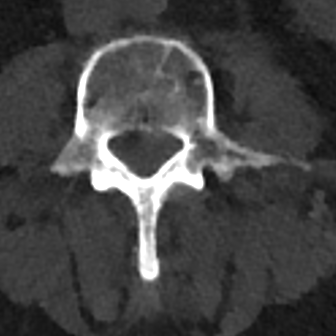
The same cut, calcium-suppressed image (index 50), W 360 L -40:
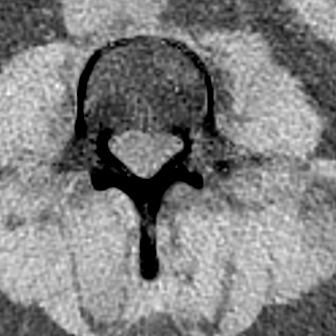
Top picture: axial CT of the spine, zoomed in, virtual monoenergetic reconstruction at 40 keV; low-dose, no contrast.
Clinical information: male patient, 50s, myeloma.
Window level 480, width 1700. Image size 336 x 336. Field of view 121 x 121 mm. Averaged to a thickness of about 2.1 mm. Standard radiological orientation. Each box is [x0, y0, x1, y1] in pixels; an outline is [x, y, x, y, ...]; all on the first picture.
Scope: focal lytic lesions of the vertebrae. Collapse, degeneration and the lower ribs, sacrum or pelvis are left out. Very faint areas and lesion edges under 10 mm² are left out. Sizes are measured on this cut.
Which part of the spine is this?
Lumbar spine.
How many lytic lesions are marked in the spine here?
One focal osteolytic lesion.
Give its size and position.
- Focal osteolytic lesion, 12 x 6 mm, at [184, 71, 201, 101].